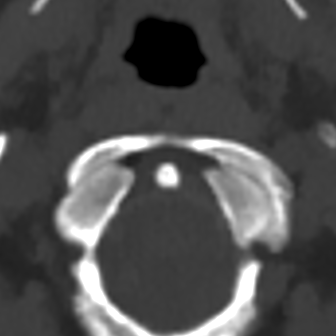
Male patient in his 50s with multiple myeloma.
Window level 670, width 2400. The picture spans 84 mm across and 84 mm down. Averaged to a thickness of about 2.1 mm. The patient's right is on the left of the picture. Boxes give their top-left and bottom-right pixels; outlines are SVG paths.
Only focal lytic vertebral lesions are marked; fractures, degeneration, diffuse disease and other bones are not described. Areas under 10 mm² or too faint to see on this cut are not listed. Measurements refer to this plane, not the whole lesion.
Transverse CT image centered on the spine, monoenergetic 40 keV image; non-contrast, dual-layer spectral CT.
This is C1.
Lesions:
No lytic lesion was outlined on this cut.